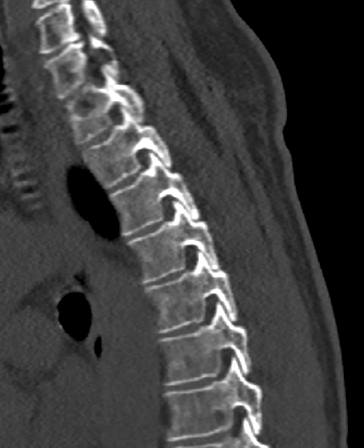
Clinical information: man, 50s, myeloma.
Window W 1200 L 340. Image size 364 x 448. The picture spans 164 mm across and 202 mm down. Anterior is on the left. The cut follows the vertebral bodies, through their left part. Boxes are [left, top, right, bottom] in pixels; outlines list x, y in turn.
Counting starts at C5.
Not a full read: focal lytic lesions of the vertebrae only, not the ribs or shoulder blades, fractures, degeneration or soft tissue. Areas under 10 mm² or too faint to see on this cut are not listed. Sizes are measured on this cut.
Spine CT, sagittal reformat, conventional reconstruction; low-dose, no contrast.
Levels shown: C5 to T8.
Vertebrae:
C5: [32, 0, 68, 8]; C6: [36, 0, 106, 53]; C7: [44, 36, 117, 97]; T1: [66, 68, 144, 143]; T2: [84, 108, 171, 187]; T3: [110, 153, 198, 233]; T4: [130, 201, 217, 283]; T5: [147, 252, 235, 331]; T6: [160, 304, 250, 384]; T7: [166, 358, 261, 440]; T8: [173, 418, 269, 447]
Findings:
Focal osteolytic lesion, 12 x 5 mm, at [45, 20, 57, 45]. Focal osteolytic lesion, 10 x 6 mm, at [58, 65, 72, 81]. 7 x 4 mm focal osteolytic lesion, at [79, 100, 94, 108]. 5 x 3 mm focal osteolytic lesion, at [107, 167, 115, 177]. 8 x 4 mm focal osteolytic lesion, at [168, 306, 176, 324]. Focal osteolytic lesion, 6 x 4 mm, at [184, 281, 192, 292]. Focal osteolytic lesion, 6 x 4 mm, at [184, 356, 194, 367]. Focal osteolytic lesion, 5 x 4 mm, at [216, 411, 224, 420].
Total: eight focal osteolytic lesions. The largest measures 12 x 5 mm.